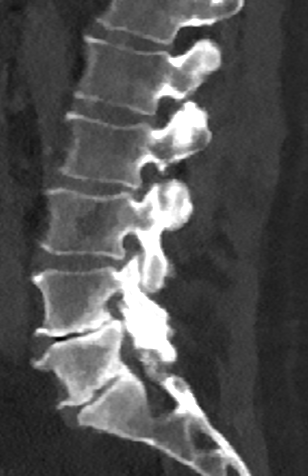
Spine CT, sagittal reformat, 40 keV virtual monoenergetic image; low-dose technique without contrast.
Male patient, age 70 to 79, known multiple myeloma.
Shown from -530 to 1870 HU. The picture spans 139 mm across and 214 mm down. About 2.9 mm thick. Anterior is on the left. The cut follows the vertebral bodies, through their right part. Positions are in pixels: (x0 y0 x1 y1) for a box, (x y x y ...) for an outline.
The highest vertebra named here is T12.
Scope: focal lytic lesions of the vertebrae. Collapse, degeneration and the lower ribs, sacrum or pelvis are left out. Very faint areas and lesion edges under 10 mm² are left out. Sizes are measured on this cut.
Vertebrae in view: T12 to L5.
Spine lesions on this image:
Osteolytic lesion, 18 mm, at (77 203 104 238).
In all, one osteolytic lesion on this image.